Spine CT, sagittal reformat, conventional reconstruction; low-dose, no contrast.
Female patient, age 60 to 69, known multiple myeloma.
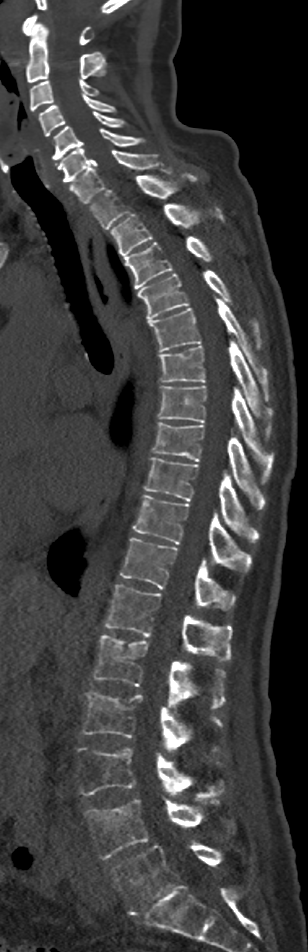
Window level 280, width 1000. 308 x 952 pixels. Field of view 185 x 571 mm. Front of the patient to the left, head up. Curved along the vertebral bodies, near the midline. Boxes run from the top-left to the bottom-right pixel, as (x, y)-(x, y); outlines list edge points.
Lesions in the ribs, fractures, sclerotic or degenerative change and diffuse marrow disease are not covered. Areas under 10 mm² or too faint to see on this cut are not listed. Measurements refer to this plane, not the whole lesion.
Vertebrae in view: C1 to L5.
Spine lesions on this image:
[{"label": "focal lytic lesion", "size": "10 by 8 mm", "location": "(147, 249)-(163, 263)"},
{"label": "focal lytic lesion", "size": "6 by 5 mm", "location": "(160, 465)-(168, 472)"},
{"label": "focal lytic lesion", "size": "8 by 6 mm", "location": "(215, 535)-(225, 547)"},
{"label": "focal lytic lesion", "size": "11 by 8 mm", "location": "(188, 627)-(203, 643)"},
{"label": "focal lytic lesion", "size": "12 by 5 mm", "location": "(102, 657)-(111, 675)"},
{"label": "focal lytic lesion", "size": "8 by 6 mm", "location": "(99, 713)-(108, 724)"},
{"label": "focal lytic lesion", "size": "23 by 17 mm", "location": "seen as 3 separate areas, of which the first was measured, (80, 752)-(108, 786), (119, 771)-(131, 784) and (111, 759)-(130, 769)"},
{"label": "focal lytic lesion", "size": "9 by 5 mm", "location": "(139, 861)-(147, 873)"},
{"label": "focal lytic lesion", "size": "11 by 9 mm", "location": "(147, 849)-(161, 866)"}]